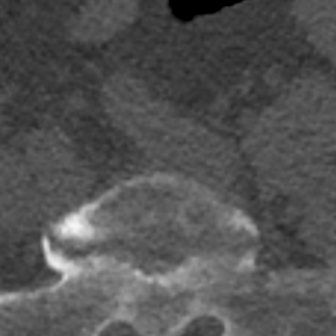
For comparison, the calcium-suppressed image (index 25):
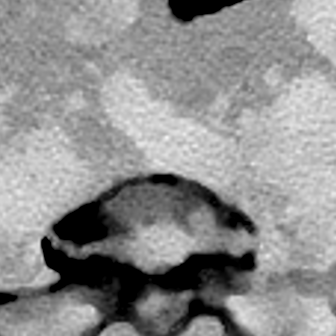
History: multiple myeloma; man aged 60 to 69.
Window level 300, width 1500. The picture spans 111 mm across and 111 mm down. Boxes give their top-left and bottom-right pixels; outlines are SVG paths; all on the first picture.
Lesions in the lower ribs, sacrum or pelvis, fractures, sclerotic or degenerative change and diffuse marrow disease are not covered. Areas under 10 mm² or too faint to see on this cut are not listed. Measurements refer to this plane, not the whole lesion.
Top picture: axial CT of the spine, zoomed in, standard (polyenergetic) image; low-dose technique without contrast.
Region: lumbar spine.
Vertebra: x1=50 y1=174 x2=256 y2=241.
Findings:
No focal lytic lesion is marked on this image.